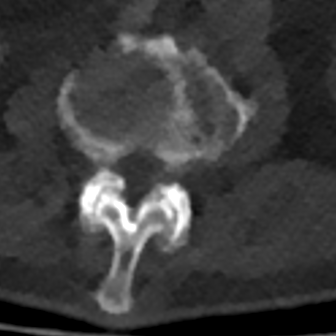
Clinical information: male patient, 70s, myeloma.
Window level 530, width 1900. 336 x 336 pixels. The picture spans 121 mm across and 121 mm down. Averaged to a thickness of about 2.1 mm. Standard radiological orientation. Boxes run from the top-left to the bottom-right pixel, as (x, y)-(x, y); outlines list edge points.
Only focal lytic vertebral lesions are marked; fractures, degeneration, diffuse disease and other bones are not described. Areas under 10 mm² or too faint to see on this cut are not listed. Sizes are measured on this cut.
Axial CT of the spine, zoomed in, 40 keV virtual monoenergetic image; unenhanced low-dose dual-energy scan.
Region: lumbar spine.
Levels in the slice: L1 and L2.
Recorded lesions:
- Lytic lesion, 1.5 x 0.7 cm, outline (192, 97) (200, 99) (210, 97) (206, 106) (206, 119) (213, 123) (213, 133) (205, 133) (200, 128) (204, 108) (196, 108).